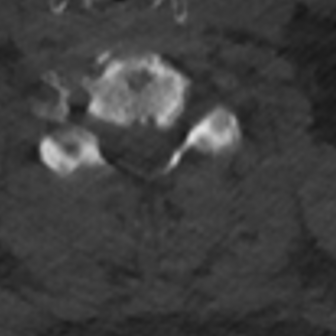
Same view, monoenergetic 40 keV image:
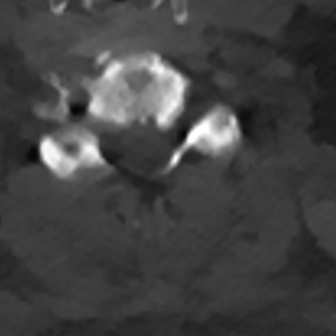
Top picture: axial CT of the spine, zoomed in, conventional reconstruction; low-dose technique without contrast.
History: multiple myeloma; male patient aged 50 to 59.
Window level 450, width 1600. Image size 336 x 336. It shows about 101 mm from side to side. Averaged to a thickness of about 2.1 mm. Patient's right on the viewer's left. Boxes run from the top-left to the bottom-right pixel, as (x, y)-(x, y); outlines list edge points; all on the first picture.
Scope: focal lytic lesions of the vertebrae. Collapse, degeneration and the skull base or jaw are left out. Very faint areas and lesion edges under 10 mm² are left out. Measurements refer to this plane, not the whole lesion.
Cervical spine.
Vertebra: (34, 51)-(189, 176).
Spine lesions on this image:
Focal osteolytic lesion, 8 x 6 mm, at (125, 70)-(150, 92).
In all, one focal osteolytic lesion on this image.